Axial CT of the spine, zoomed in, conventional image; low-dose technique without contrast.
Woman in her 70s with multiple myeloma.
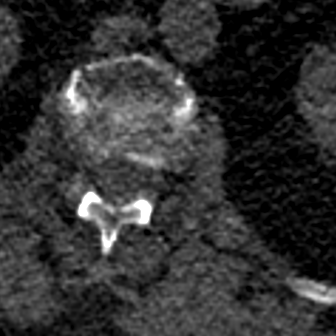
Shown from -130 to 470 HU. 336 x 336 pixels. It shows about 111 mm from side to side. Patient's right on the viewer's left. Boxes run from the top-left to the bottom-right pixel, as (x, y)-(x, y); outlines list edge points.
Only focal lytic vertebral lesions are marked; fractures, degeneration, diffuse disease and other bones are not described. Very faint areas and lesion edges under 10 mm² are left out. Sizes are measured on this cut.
Lumbar spine.
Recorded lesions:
No lytic lesion was outlined on this cut.